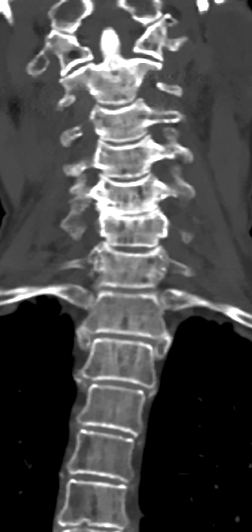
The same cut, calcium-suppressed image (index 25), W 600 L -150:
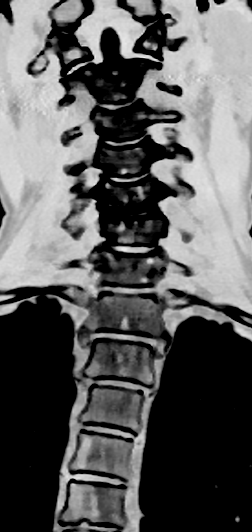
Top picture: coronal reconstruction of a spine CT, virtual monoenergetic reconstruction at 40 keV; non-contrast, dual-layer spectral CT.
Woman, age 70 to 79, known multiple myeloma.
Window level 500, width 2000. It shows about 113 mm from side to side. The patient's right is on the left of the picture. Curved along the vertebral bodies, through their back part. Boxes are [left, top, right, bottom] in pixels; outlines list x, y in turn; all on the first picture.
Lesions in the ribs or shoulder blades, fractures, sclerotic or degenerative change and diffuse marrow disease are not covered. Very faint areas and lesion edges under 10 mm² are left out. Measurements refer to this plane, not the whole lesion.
Levels shown: C1 to T5.
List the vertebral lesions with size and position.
[{"label": "focal osteolytic lesion", "size": "5 x 3 mm", "location": "[68, 51, 79, 57]"},
{"label": "focal osteolytic lesion", "size": "8 x 3 mm", "location": "[130, 348, 136, 364]"},
{"label": "focal osteolytic lesion", "size": "15 x 5 mm", "location": "[76, 437, 91, 467]"},
{"label": "focal osteolytic lesion", "size": "8 x 5 mm", "location": "in 2 parts (size of the first), [70, 494, 81, 511] and [92, 498, 95, 514]"}]